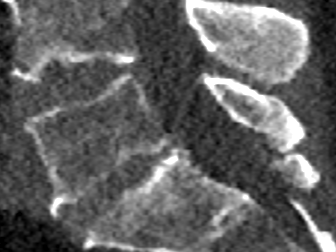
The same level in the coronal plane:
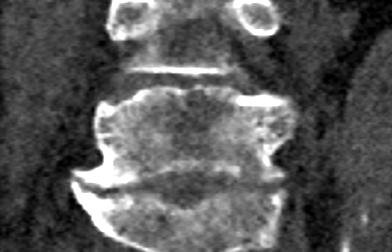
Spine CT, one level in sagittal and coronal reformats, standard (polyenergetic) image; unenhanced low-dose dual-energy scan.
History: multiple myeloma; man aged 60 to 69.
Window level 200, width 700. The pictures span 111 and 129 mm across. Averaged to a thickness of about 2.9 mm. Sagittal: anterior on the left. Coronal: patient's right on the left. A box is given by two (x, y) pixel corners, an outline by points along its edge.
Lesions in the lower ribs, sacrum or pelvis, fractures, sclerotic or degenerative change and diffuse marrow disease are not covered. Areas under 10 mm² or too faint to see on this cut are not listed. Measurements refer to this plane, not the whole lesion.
Lumbar spine.
Centered on L5. Neighbors in view: L4.
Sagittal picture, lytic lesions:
- Focal osteolytic lesion, 20 mm, outline (123, 8) (126, 9) (129, 19) (129, 22) (124, 25) (126, 32) (132, 34) (127, 41) (134, 44) (135, 48) (109, 50) (106, 47) (96, 47) (93, 50) (81, 50) (82, 46) (74, 41) (77, 40) (76, 37) (85, 33) (98, 35) (99, 30) (106, 23) (96, 10) (106, 10) (109, 17) (116, 17).
- Focal osteolytic lesion, 39 mm, outline (123, 84) (131, 84) (135, 88) (138, 110) (143, 112) (149, 122) (160, 128) (161, 136) (155, 141) (127, 136) (136, 133) (136, 123) (122, 116) (108, 116) (104, 112) (86, 113) (81, 124) (75, 127) (76, 133) (68, 138) (60, 138) (57, 130) (45, 126) (47, 122) (55, 122) (58, 114) (66, 108) (86, 108) (91, 104) (102, 104) (108, 97) (120, 95).
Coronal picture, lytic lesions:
Focal osteolytic lesion, 6 mm, at (121, 8)-(138, 21).
Focal osteolytic lesion, 19 mm, at (161, 30)-(215, 63).
Focal osteolytic lesion, 22 mm, outline (188, 95) (205, 95) (209, 99) (226, 103) (205, 132) (189, 134) (194, 144) (207, 144) (207, 147) (180, 149) (172, 142) (169, 129) (180, 121) (181, 112) (188, 110) (186, 105).
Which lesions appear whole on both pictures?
Sagittal (74, 8)-(135, 50) matches coronal (161, 30)-(215, 63); AP 20 mm, transverse 18 mm, craniocaudal 14 mm.
Sagittal (45, 84)-(161, 141) matches coronal (169, 95)-(226, 149); AP 38 mm, transverse 19 mm, craniocaudal 19 mm.